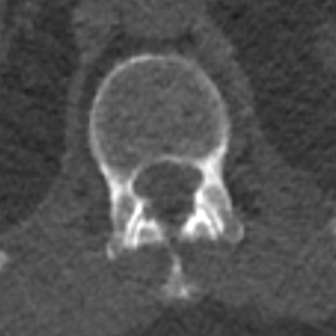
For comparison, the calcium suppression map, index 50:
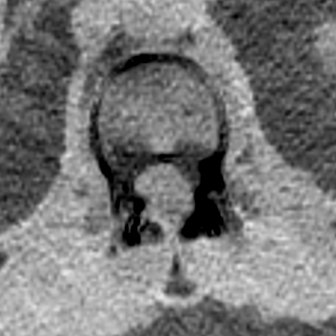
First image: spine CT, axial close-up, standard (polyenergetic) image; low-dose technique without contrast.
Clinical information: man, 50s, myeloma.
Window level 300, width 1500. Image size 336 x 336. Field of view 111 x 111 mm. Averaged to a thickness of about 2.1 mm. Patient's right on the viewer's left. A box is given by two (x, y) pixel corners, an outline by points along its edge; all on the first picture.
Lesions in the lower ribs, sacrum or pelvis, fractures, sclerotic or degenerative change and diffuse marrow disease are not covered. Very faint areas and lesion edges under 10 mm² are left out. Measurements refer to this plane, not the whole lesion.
Region: thoracic and lumbar spine.
Findings:
No focal lytic lesion is marked on this image.